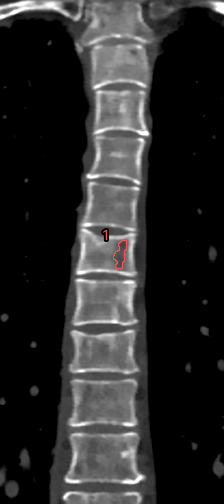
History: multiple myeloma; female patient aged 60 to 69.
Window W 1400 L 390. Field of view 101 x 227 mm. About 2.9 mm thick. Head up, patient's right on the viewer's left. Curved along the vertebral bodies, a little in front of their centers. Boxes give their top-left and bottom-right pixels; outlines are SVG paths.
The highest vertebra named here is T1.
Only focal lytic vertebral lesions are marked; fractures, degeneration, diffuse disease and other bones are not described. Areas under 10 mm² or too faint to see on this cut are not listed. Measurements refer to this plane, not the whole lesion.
Coronal CT reformat of the spine, 40 keV virtual monoenergetic image; non-contrast, dual-layer spectral CT.
Vertebrae in view: T1 to T11.
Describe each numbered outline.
1. Focal osteolytic lesion, 12 by 5 mm, at x1=114 y1=241 x2=125 y2=267.